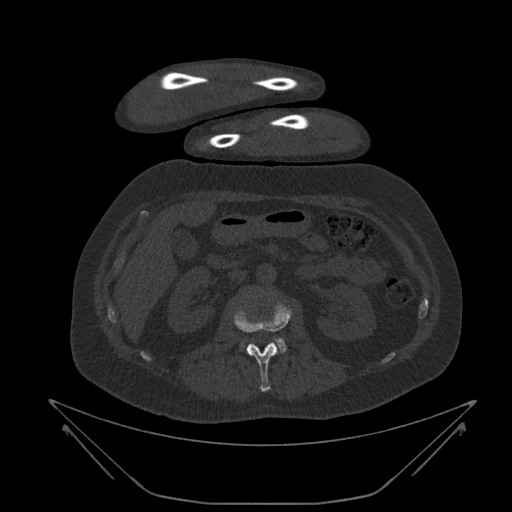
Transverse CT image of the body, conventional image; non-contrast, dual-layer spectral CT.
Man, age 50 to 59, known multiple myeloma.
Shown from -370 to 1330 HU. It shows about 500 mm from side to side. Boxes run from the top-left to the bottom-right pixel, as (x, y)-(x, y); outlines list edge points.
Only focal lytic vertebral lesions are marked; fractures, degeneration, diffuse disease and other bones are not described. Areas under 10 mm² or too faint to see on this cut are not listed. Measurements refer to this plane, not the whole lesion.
The slice lies in the lumbar spine.
The slice cuts parts of L2 and L3.
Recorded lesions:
No lytic lesion is recorded on this cut.